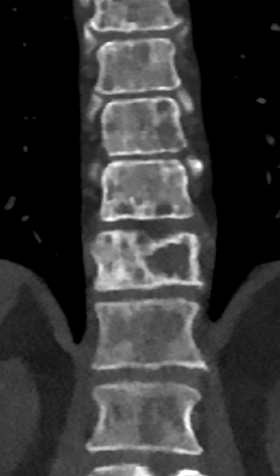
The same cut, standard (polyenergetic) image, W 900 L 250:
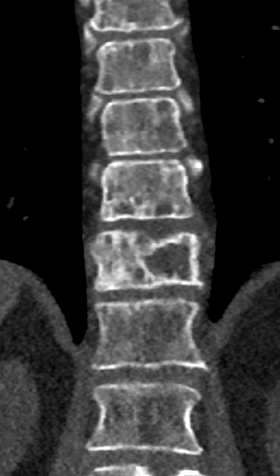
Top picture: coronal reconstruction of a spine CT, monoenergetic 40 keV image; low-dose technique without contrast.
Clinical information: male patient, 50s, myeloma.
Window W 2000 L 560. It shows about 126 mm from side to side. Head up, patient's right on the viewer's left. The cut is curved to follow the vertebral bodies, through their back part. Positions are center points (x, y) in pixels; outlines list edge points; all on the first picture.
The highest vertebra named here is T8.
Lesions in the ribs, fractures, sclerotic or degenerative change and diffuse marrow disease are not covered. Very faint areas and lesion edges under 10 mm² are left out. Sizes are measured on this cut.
Levels shown: T8 to L3.
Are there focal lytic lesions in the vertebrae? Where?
Focal osteolytic lesion, 7 x 5 mm, at center (108, 81).
Focal osteolytic lesion, 8 x 7 mm, at center (141, 53).
Focal osteolytic lesion, 13 x 10 mm, seen as 2 separate areas, of which the first was measured, outline (166, 119) (169, 119) (176, 129) (174, 132) (173, 144) (180, 141) (176, 146) (162, 146) (159, 142) (159, 137) (154, 130) and center (162, 107).
Focal osteolytic lesion, 8 x 5 mm, at center (123, 208).
Focal osteolytic lesion, 8 x 6 mm, at center (163, 208).
Focal osteolytic lesion, 6 x 4 mm, at center (139, 274).
Focal osteolytic lesion, 21 x 17 mm, outline (184, 240) (187, 241) (186, 245) (189, 249) (187, 256) (189, 265) (186, 278) (179, 276) (176, 272) (169, 275) (149, 266) (147, 256) (170, 244) (181, 244).
Focal osteolytic lesion, 6 x 3 mm, at center (118, 410).